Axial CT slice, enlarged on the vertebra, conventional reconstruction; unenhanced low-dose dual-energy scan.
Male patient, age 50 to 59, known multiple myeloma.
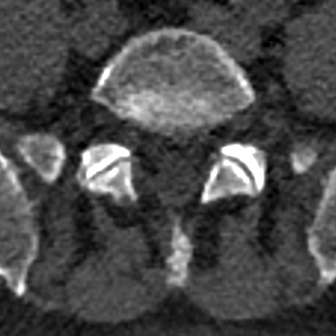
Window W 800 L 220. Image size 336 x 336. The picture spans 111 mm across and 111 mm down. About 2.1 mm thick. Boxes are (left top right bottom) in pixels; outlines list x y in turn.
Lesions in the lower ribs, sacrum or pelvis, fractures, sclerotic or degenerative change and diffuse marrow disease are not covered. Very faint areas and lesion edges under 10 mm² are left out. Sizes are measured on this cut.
The slice lies in the lumbar spine.
The slice passes through L5.
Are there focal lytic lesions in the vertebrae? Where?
Focal osteolytic lesion, 13 x 5 mm, at (149 38 186 54).
Summary: one focal osteolytic lesion.